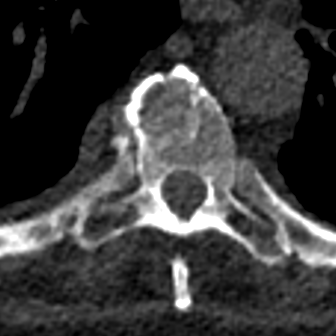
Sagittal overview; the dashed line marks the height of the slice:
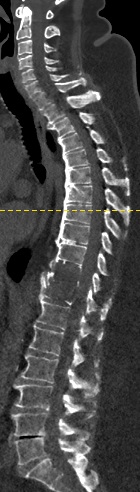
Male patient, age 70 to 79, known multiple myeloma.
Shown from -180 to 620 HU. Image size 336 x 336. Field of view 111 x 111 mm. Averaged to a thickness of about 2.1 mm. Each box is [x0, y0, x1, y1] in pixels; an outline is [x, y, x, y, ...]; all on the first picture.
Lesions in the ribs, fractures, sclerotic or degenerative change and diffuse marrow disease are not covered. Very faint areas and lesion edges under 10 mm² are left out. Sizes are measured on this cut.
Top picture: spine CT, axial close-up, conventional reconstruction; low-dose, no contrast.
The slice cuts parts of T6 and T7.
Vertebra: [75, 64, 290, 264].
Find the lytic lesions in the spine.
No focal lytic lesion is marked on this image.